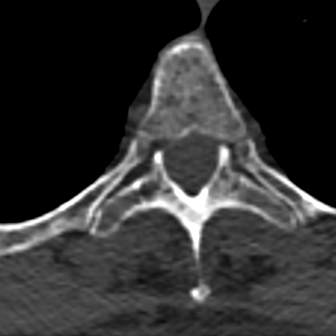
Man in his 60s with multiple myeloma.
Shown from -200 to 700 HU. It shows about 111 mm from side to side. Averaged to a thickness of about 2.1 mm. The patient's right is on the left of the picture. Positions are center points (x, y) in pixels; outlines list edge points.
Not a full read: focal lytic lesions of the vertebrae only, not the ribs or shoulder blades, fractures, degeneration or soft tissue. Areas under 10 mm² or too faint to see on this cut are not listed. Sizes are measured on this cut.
Transverse CT image centered on the spine, conventional reconstruction; unenhanced low-dose dual-energy scan.
Region: thoracic spine.
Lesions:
- 0.5 x 0.4 cm focal lytic lesion, at center (170, 100).
- 0.8 x 0.4 cm focal lytic lesion, at center (232, 118).